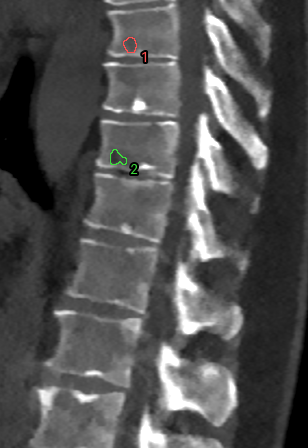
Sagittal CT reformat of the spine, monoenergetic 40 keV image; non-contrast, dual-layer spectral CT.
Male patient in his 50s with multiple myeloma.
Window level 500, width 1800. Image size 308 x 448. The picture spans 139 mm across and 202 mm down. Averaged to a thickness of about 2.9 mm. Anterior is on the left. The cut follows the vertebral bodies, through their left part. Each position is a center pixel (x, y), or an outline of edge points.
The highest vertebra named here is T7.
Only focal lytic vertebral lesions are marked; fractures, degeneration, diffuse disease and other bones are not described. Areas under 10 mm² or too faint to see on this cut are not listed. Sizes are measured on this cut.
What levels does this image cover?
The image shows T7 to L2.
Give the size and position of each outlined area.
1. Focal lytic lesion, 6 mm, at center (129, 44).
2. Focal lytic lesion, 8 mm, at center (118, 156).